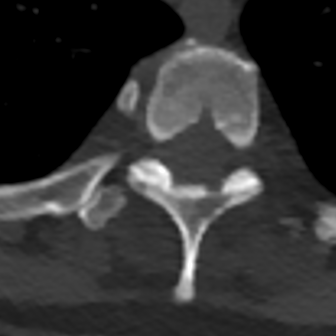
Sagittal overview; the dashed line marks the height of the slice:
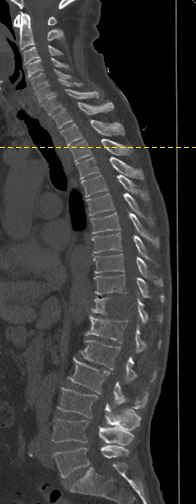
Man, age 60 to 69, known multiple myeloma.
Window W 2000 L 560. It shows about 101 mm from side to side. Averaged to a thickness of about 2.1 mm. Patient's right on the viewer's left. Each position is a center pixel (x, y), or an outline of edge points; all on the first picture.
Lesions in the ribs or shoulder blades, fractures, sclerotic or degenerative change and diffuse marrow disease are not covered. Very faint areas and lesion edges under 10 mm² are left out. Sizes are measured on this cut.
Top picture: spine CT, axial close-up, virtual monoenergetic reconstruction at 40 keV; low-dose, no contrast.
The slice cuts parts of T3 and T4.
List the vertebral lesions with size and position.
No lytic lesion is recorded on this cut.